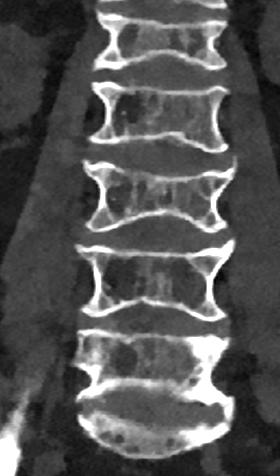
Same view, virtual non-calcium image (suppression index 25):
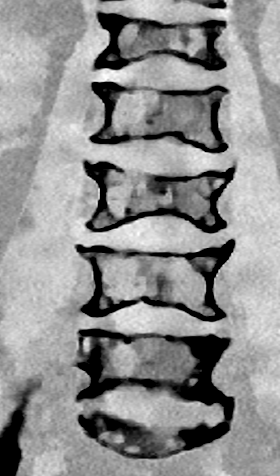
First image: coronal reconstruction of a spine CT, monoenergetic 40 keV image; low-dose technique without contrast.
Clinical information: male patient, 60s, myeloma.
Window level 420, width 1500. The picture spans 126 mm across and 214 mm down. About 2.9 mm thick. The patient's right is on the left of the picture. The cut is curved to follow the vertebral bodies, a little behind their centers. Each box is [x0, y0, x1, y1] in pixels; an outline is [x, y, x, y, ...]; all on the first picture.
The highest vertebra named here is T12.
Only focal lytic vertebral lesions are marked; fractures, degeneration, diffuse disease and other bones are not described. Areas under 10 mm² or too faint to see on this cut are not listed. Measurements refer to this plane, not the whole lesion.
Levels shown: T12 to L5.
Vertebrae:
T12: [101, 0, 225, 7]; L1: [94, 12, 225, 69]; L2: [90, 81, 227, 152]; L3: [83, 160, 234, 231]; L4: [77, 241, 234, 320]; L5: [74, 329, 232, 408]
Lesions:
| Finding | Size | Location |
|---|---|---|
| lytic lesion | 1.6 x 0.8 cm | outline [129, 24, 135, 24, 137, 26, 137, 32, 132, 45, 132, 52, 129, 56, 123, 56, 122, 50, 118, 45, 118, 36, 124, 27] |
| lytic lesion | 1.3 x 0.8 cm | in 2 parts (size of the first), outline [197, 29, 201, 30, 206, 43, 202, 48, 198, 49, 194, 55, 190, 55, 187, 52, 187, 45, 191, 40, 189, 34] and [168, 31, 184, 49] |
| lytic lesion | 2.2 x 1.4 cm | outline [137, 91, 143, 95, 141, 103, 147, 110, 147, 113, 142, 115, 135, 123, 127, 122, 121, 133, 116, 134, 113, 127, 114, 119, 112, 117, 116, 109, 116, 103, 120, 95, 134, 94] |
| lytic lesion | 0.8 x 0.4 cm | in 2 parts (size of the first), [182, 102, 190, 119] and [149, 95, 156, 103] |
| lytic lesion | 2.0 x 1.1 cm | in 5 parts (size of the first), outline [112, 171, 118, 173, 120, 177, 126, 177, 132, 184, 122, 215, 113, 212, 107, 203, 107, 190, 111, 186, 116, 187, 122, 183, 119, 177, 111, 176], outline [192, 193, 196, 193, 210, 203, 207, 213, 212, 214, 215, 219, 212, 224, 207, 224, 206, 215, 193, 217, 179, 207, 179, 202, 185, 205, 189, 203, 192, 198], [137, 181, 145, 199], [159, 190, 171, 204] and [144, 201, 154, 208] |
| lytic lesion | 0.4 x 0.3 cm | [214, 179, 221, 187] |
| lytic lesion | 2.5 x 2.0 cm | in 2 parts (size of the first), outline [132, 257, 136, 258, 138, 265, 136, 274, 145, 278, 143, 293, 131, 299, 120, 299, 116, 303, 103, 290, 109, 286, 103, 282, 104, 267, 98, 263, 98, 260, 101, 259, 102, 263, 106, 264, 115, 258, 129, 259] and outline [180, 258, 184, 259, 191, 266, 191, 270, 200, 274, 206, 282, 204, 298, 196, 308, 191, 308, 183, 302, 175, 300, 172, 295, 172, 277, 169, 268, 162, 268, 151, 273, 155, 262, 165, 266] |
| lytic lesion | 0.5 x 0.2 cm | [83, 338, 88, 348] |
| lytic lesion | 1.6 x 1.3 cm | in 2 parts (size of the first), outline [118, 343, 132, 346, 136, 351, 137, 357, 140, 359, 140, 361, 135, 364, 132, 372, 126, 376, 120, 376, 109, 359, 109, 351, 113, 350] and [143, 339, 154, 358] |